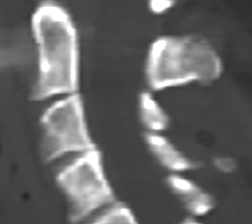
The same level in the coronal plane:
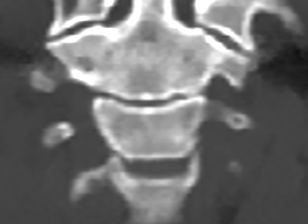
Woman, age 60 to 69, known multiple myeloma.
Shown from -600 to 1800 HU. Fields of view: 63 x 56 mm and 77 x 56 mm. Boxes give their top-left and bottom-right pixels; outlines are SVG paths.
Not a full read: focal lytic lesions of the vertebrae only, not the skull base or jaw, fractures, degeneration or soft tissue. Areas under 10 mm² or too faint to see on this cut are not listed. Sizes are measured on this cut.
Two enlarged CT reformats of a vertebra, sagittal then coronal, 40 keV virtual monoenergetic image; low-dose, no contrast.
Cervical spine.
The pictures are centered on C3. Neighbors in view: C1, C2, C4 and C5.
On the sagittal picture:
No lytic lesion was outlined on this cut.
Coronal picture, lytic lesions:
No lytic lesion was outlined on this cut.